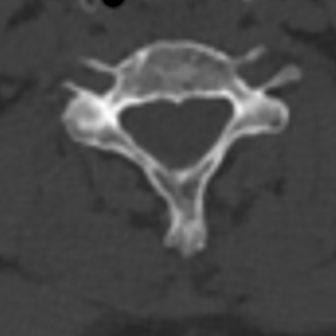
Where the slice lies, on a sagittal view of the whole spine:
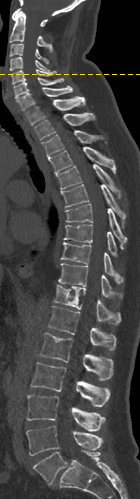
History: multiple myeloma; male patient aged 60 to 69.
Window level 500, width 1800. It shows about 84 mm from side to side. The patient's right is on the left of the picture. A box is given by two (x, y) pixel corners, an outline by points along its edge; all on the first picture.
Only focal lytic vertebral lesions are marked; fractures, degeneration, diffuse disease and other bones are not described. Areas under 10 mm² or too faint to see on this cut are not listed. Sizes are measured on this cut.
First image: spine CT, axial close-up, conventional image; low-dose, no contrast.
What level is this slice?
The slice passes through C5.
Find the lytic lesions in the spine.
No focal lytic lesion is marked on this image.